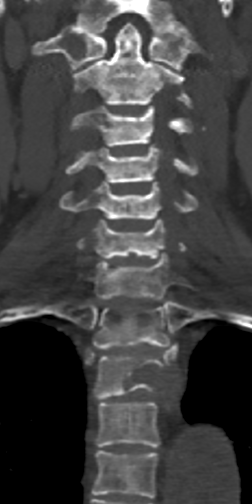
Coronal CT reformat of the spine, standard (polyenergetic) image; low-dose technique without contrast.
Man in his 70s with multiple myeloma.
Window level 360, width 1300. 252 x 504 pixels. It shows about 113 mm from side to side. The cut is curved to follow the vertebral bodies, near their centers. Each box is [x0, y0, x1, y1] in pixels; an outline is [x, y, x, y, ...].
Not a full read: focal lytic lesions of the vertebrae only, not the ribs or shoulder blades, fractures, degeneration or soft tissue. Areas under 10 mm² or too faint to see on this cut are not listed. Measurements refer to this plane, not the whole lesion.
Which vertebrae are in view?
The image shows C1 to T4.
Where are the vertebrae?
C1: [31, 23, 197, 69]
C2: [72, 23, 191, 105]
C3: [72, 107, 191, 145]
C4: [66, 146, 197, 182]
C5: [59, 182, 197, 219]
C6: [77, 220, 185, 258]
C7: [92, 255, 179, 299]
T1: [94, 307, 169, 348]
T2: [94, 356, 162, 397]
T3: [96, 402, 160, 446]
T4: [92, 451, 156, 497]
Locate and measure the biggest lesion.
Lytic lesion, 18 x 11 mm, at [122, 364, 158, 389].
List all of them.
- Lytic lesion, 13 x 9 mm, at [59, 35, 84, 57].
- Lytic lesion, 7 x 6 mm, at [107, 310, 121, 323].
- Lytic lesion, 7 x 6 mm, at [137, 312, 150, 325].
- Lytic lesion, 18 x 11 mm, at [122, 364, 158, 389].